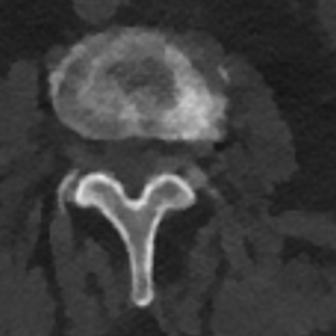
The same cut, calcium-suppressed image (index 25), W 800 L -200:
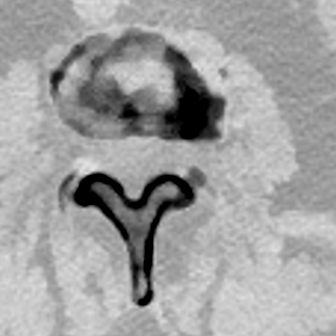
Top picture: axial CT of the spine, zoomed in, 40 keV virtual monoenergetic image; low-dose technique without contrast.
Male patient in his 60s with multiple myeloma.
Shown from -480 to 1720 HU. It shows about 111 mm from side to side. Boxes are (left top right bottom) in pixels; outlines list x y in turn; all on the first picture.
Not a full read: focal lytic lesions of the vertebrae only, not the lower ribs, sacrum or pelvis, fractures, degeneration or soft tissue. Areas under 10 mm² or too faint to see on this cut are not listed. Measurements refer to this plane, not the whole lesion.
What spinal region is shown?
Region: lumbar spine.
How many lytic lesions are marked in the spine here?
No lytic lesion is recorded on this cut.